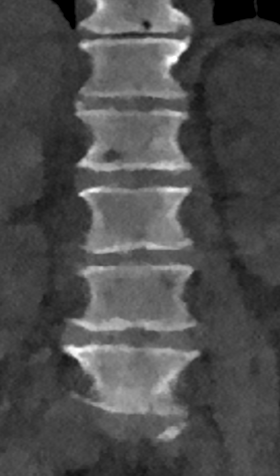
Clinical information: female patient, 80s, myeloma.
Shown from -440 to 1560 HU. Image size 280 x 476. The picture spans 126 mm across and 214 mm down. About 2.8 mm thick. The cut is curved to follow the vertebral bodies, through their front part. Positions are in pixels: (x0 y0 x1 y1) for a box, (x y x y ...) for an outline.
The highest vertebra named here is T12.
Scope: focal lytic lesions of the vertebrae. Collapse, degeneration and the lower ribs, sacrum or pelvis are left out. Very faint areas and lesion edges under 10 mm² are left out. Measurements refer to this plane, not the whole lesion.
Coronal reconstruction of a spine CT, monoenergetic 40 keV image; low-dose, no contrast.
Vertebrae in view: T12 to L5.
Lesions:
- 9 x 5 mm lytic lesion, at (103 150 121 161).
- 7 x 4 mm lytic lesion, at (161 277 174 288).